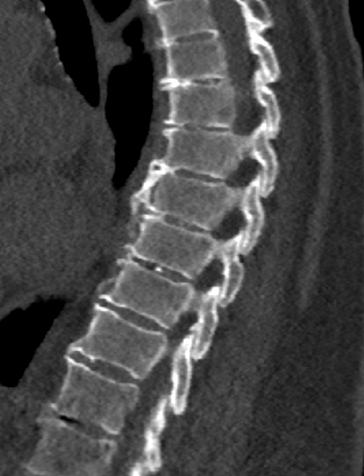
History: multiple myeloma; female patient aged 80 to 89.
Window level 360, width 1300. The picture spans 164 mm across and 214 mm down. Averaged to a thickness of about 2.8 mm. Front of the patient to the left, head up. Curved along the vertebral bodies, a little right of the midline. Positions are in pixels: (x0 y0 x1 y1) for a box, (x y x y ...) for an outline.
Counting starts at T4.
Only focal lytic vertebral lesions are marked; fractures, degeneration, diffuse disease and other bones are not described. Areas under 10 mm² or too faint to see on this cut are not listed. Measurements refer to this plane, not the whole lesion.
Sagittal reconstruction of a spine CT, conventional image; non-contrast, dual-layer spectral CT.
Levels shown: T4 to L1.
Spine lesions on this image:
| Label | Size on this cut | Position |
|---|---|---|
| osteolytic lesion | partly shown | (252 0 263 16) |
| osteolytic lesion | 5 by 4 mm | (219 107 229 116) |